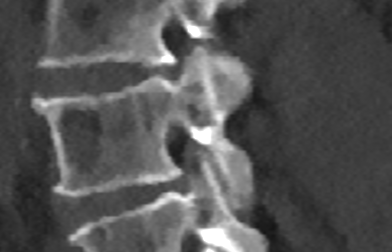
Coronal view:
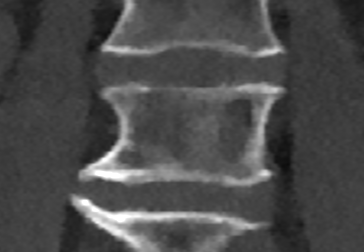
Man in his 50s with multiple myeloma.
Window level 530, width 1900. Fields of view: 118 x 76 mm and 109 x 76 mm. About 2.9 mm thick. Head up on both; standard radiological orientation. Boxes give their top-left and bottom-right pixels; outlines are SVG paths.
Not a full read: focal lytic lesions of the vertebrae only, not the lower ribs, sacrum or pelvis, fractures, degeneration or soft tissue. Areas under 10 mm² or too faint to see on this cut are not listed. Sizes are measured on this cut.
Sagittal and coronal CT close-ups of one vertebra, 40 keV virtual monoenergetic image; non-contrast, dual-layer spectral CT.
Region: lumbar spine.
Centered on L4. Also in view: L3 and L5.
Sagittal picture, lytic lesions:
| Label | Size on this cut | Position |
|---|---|---|
| focal lytic lesion | 0.9 x 0.7 cm | x1=74 y1=3 x2=98 y2=31 |
| focal lytic lesion | 2.0 x 1.2 cm | in 2 parts (size of the first), x1=61 y1=110 x2=102 y2=173 and x1=143 y1=110 x2=152 y2=129 |
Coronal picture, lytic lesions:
| Label | Size on this cut | Position |
|---|---|---|
| focal lytic lesion | partly shown | x1=232 y1=0 x2=252 y2=20 |
| focal lytic lesion | 2.0 x 1.0 cm | x1=216 y1=98 x2=253 y2=163 |
| focal lytic lesion | partly shown | x1=155 y1=228 x2=190 y2=251 |